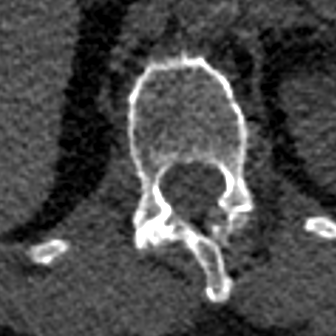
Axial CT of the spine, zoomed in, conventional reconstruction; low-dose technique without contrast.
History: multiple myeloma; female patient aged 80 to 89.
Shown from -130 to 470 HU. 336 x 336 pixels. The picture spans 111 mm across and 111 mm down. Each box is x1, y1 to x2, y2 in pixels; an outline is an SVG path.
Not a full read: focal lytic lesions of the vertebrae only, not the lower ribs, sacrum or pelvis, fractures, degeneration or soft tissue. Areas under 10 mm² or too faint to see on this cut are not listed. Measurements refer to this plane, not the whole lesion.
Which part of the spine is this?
The slice lies in the thoracic and lumbar spine.
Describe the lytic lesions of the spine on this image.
No focal lytic lesion is marked on this image.